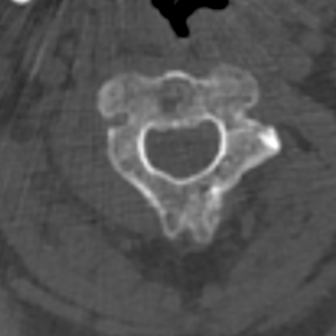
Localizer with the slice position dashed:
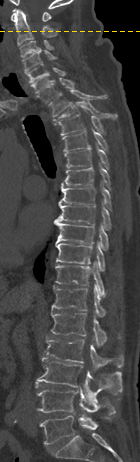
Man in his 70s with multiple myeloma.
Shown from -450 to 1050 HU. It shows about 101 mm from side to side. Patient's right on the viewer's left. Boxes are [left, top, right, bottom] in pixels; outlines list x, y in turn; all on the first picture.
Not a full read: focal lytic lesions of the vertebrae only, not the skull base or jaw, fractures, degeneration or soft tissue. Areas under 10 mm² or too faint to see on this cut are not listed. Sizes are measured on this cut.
Top picture: spine CT, axial close-up, conventional reconstruction; low-dose technique without contrast.
This is C2.
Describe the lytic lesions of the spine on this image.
Lytic lesion, 10 x 8 mm, at [157, 80, 182, 112].
Total: one lytic lesion.